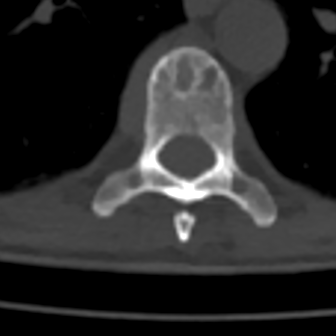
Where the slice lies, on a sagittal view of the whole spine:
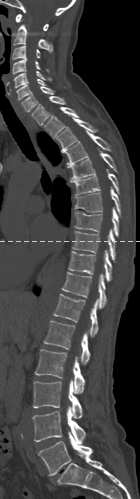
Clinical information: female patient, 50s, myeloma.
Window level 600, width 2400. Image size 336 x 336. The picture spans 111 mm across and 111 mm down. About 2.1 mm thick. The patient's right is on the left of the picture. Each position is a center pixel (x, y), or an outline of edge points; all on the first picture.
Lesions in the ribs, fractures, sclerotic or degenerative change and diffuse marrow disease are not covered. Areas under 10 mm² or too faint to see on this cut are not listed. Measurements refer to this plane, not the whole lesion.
First image: axial CT slice, enlarged on the vertebra, 40 keV virtual monoenergetic image; low-dose, no contrast.
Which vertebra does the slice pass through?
The slice cuts parts of T8 and T9.
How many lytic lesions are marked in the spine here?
Two focal lytic lesions.
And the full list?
- 10 by 5 mm focal lytic lesion, at center (183, 75).
- 8 by 4 mm focal lytic lesion, at center (208, 79).